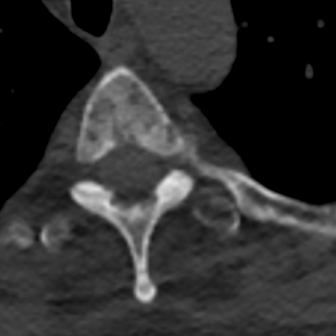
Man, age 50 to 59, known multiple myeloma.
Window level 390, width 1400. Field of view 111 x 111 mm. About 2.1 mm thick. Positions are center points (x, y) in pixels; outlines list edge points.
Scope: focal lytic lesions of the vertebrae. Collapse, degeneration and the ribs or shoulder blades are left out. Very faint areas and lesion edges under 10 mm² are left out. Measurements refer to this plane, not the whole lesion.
Transverse CT image centered on the spine, conventional reconstruction; non-contrast, dual-layer spectral CT.
The slice lies in the thoracic spine.
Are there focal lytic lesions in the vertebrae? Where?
| Finding | Size | Location |
|---|---|---|
| lytic lesion | 4 x 3 mm | center (133, 98) |